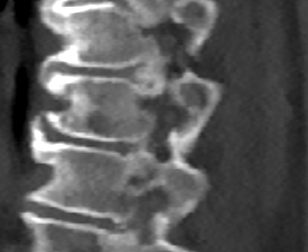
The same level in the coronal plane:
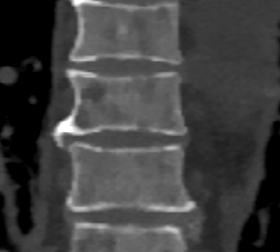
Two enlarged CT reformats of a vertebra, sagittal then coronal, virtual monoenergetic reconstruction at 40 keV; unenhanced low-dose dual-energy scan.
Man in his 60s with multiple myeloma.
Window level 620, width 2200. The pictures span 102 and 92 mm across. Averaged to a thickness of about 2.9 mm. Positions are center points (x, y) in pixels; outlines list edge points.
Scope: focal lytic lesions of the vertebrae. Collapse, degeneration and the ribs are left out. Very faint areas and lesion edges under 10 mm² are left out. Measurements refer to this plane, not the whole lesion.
Region: thoracic spine.
The pictures are centered on T8. Neighbors in view: T7, T9 and T10.
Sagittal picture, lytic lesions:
| Label | Size on this cut | Position |
|---|---|---|
| focal lytic lesion | 7 mm | center (96, 124) |
| focal lytic lesion | 6 mm | center (126, 202) |
| focal lytic lesion | partly shown | outline (48, 227) (62, 227) (76, 233) (93, 233) (96, 236) (99, 251) (65, 251) (62, 246) (74, 236) (70, 233) (48, 233) |
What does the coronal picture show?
| Finding | Size | Location |
|---|---|---|
| focal lytic lesion | 10 mm | center (146, 42) |
| focal lytic lesion | 6 mm | center (83, 118) |
| focal lytic lesion | 8 mm | outline (96, 82) (103, 86) (100, 101) (82, 98) (81, 93) |
| focal lytic lesion | partly shown | center (109, 245) |
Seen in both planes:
Sagittal center (96, 124) matches coronal center (83, 118); AP 6 mm, transverse 5 mm, craniocaudal 6 mm.